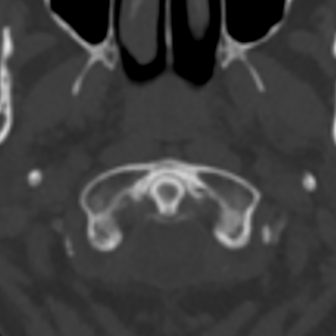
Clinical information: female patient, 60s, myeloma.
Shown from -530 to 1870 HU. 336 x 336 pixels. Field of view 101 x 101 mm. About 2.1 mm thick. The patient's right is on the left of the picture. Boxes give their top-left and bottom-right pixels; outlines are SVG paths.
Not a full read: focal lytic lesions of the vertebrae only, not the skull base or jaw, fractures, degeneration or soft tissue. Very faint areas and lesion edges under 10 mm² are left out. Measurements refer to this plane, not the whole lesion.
Transverse CT image centered on the spine, conventional image; unenhanced low-dose dual-energy scan.
The slice cuts parts of C1 and C2.
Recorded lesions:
No focal lytic lesion is marked on this image.